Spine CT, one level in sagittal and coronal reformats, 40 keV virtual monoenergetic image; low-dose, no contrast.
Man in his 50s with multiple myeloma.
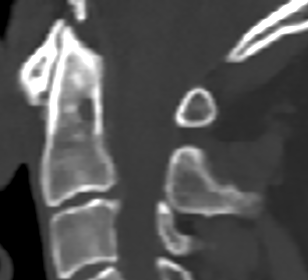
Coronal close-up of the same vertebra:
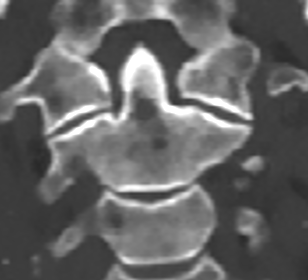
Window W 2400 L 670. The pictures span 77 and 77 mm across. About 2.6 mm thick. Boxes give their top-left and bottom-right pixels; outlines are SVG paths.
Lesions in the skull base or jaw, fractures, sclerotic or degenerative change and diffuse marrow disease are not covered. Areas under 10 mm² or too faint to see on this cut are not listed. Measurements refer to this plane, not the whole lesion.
The pictures show the cervical spine.
Centered on C2. Also in view: C1, C3 and C4.
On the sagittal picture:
5 by 3 mm focal osteolytic lesion, at x1=78 y1=98 x2=91 y2=119.
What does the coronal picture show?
- 8 by 5 mm focal osteolytic lesion, at x1=133 y1=91 x2=156 y2=120.
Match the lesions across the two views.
Sagittal x1=78 y1=98 x2=91 y2=119 matches coronal x1=133 y1=91 x2=156 y2=120; AP 3 mm, transverse 6 mm, craniocaudal 7 mm.